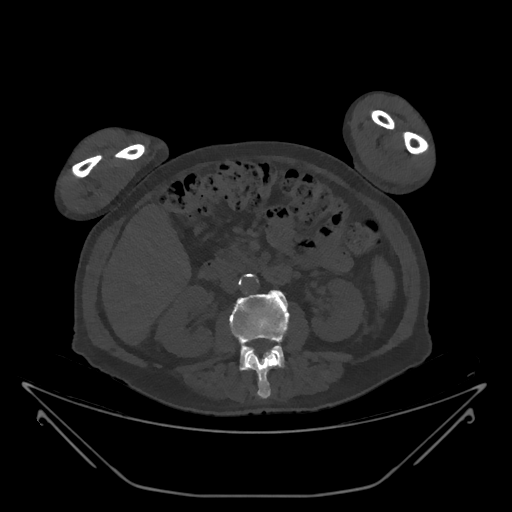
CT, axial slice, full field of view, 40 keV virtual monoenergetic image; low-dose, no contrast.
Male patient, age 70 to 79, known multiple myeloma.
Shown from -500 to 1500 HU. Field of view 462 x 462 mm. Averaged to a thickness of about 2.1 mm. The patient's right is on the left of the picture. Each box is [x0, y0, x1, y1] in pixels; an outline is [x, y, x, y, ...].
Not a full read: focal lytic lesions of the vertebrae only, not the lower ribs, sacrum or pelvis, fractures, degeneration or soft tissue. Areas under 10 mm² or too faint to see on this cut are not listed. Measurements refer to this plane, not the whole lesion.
Lumbar spine.
Spine lesions on this image:
No lytic lesion is recorded on this cut.